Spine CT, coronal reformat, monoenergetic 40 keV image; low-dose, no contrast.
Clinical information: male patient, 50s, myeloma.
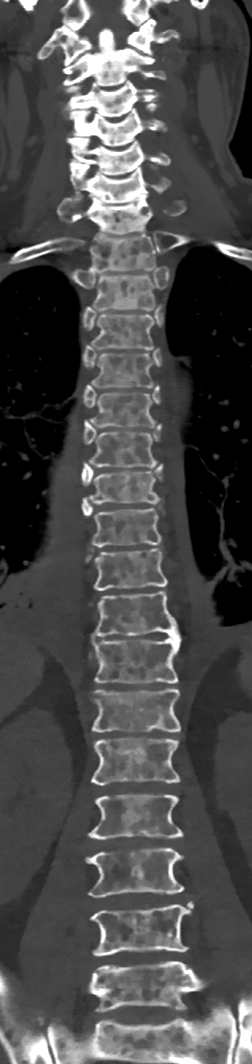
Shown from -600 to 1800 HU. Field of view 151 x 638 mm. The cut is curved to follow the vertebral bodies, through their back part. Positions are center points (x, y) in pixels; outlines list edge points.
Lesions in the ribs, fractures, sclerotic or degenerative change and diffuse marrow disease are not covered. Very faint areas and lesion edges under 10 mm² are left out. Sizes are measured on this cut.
The image shows C1 to L5.
Spine lesions on this image:
5 x 4 mm focal osteolytic lesion, at center (144, 210).
6 x 3 mm focal osteolytic lesion, at center (102, 265).
7 x 5 mm focal osteolytic lesion, at center (104, 252).
6 x 4 mm focal osteolytic lesion, at center (132, 261).
7 x 4 mm focal osteolytic lesion, in 2 parts (size of the first), center (146, 249) and center (134, 251).
8 x 3 mm focal osteolytic lesion, in 2 parts (size of the first), center (123, 288) and center (104, 284).
15 x 9 mm focal osteolytic lesion, in 2 parts (size of the first), center (139, 333) and center (111, 332).
7 x 4 mm focal osteolytic lesion, in 3 parts (size of the first), center (115, 361), center (144, 379) and center (140, 363).
12 x 7 mm focal osteolytic lesion, in 4 parts (size of the first), center (138, 403), center (122, 404), center (122, 420) and center (143, 419).
18 x 11 mm focal osteolytic lesion, at center (107, 450).
17 x 10 mm focal osteolytic lesion, in 2 parts (size of the first), center (139, 449) and center (128, 457).
7 x 4 mm focal osteolytic lesion, at center (111, 492).
9 x 6 mm focal osteolytic lesion, at center (133, 484).
9 x 7 mm focal osteolytic lesion, in 4 parts (size of the first), center (106, 522), center (120, 527), center (152, 536) and center (104, 538).
9 x 4 mm focal osteolytic lesion, at center (136, 534).
15 x 11 mm focal osteolytic lesion, in 2 parts (size of the first), center (108, 575) and center (126, 565).
24 x 15 mm focal osteolytic lesion, in 3 parts (size of the first), center (154, 611), center (120, 609) and center (107, 624).
22 x 13 mm focal osteolytic lesion, in 4 parts (size of the first), outline (162, 645) (170, 646) (166, 658) (164, 661) (154, 662) (154, 664) (151, 667) (149, 667) (146, 664) (148, 661) (149, 652) (146, 650) (135, 649) (143, 648) (148, 650) (152, 646) (155, 646) (158, 650) (160, 650), center (112, 654), center (116, 671) and center (141, 673).
22 x 15 mm focal osteolytic lesion, at center (105, 711).
21 x 10 mm focal osteolytic lesion, at center (158, 701).
10 x 8 mm focal osteolytic lesion, at center (117, 768).
14 x 12 mm focal osteolytic lesion, at center (157, 754).
5 x 3 mm focal osteolytic lesion, at center (150, 773).
6 x 3 mm focal osteolytic lesion, at center (167, 774).
24 x 13 mm focal osteolytic lesion, in 3 parts (size of the first), center (109, 817), outline (158, 798) (166, 798) (170, 801) (170, 806) (163, 816) (166, 818) (166, 821) (169, 825) (175, 829) (174, 833) (165, 834) (161, 832) (159, 820) (149, 812) (150, 809) (146, 806) (147, 804) (151, 804) (154, 799) and center (152, 821).
21 x 15 mm focal osteolytic lesion, in 2 parts (size of the first), center (154, 868) and outline (120, 857) (123, 857) (129, 866) (129, 873) (126, 877) (127, 880) (123, 882) (114, 881) (110, 889) (105, 891) (103, 890) (102, 886) (98, 886) (102, 885) (105, 881) (105, 872) (110, 871) (115, 865) (122, 865) (122, 863) (119, 861).
22 x 13 mm focal osteolytic lesion, in 5 parts (size of the first), outline (103, 914) (110, 914) (116, 917) (118, 924) (123, 924) (132, 929) (132, 933) (128, 935) (128, 938) (126, 940) (123, 940) (120, 936) (107, 936) (107, 933) (111, 931) (116, 932) (117, 930) (115, 928) (108, 929) (102, 923) (100, 917), outline (156, 911) (162, 913) (163, 919) (165, 921) (170, 920) (174, 923) (173, 926) (175, 929) (175, 935) (173, 938) (174, 936) (172, 928) (166, 932) (161, 932) (158, 929) (153, 929) (152, 925) (157, 920) (157, 917) (153, 915) (153, 913), center (144, 941), center (139, 918) and center (126, 915).
5 x 3 mm focal osteolytic lesion, at center (101, 979).
7 x 4 mm focal osteolytic lesion, at center (115, 992).
21 x 17 mm focal osteolytic lesion, in 3 parts (size of the first), outline (157, 969) (162, 969) (163, 973) (157, 978) (153, 977) (150, 980) (150, 991) (153, 994) (156, 990) (159, 990) (158, 996) (152, 997) (150, 999) (145, 999) (143, 997) (142, 992) (143, 988) (134, 982) (135, 981) (137, 983) (142, 980) (143, 977) (141, 975) (137, 975) (136, 973) (143, 975) (145, 971) (152, 972), center (129, 996) and center (160, 983).